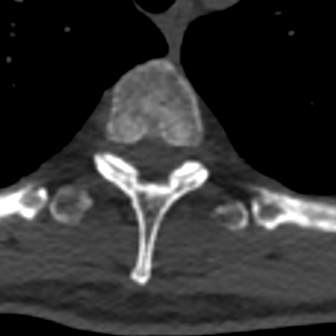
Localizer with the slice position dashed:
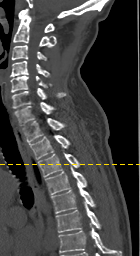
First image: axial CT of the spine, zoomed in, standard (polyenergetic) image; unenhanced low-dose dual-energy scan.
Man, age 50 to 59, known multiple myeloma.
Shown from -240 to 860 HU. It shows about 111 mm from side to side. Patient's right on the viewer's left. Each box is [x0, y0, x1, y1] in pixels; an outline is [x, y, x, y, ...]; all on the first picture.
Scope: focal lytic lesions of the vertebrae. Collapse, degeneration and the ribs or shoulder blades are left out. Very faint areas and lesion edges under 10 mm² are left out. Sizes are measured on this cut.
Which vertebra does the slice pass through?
Levels in the slice: T3 and T4.
The vertebra's cross-section is at [98, 60, 206, 284].
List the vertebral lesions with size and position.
12 mm osteolytic lesion, outline [167, 75, 176, 76, 177, 82, 188, 99, 188, 106, 181, 106, 178, 98, 169, 99].